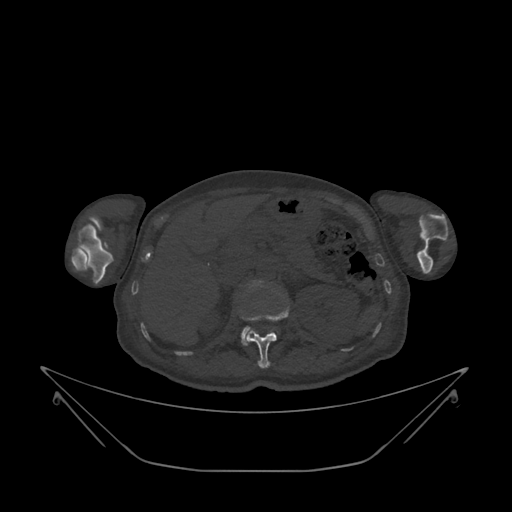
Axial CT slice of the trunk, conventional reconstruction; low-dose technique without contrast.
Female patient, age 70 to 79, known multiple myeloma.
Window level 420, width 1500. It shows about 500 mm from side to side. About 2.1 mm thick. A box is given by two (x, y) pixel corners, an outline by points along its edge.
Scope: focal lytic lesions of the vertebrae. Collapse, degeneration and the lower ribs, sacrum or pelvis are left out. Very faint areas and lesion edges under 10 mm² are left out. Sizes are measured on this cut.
Region: lumbar spine.
Findings:
No lytic lesion is recorded on this cut.